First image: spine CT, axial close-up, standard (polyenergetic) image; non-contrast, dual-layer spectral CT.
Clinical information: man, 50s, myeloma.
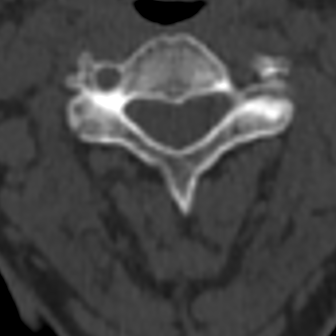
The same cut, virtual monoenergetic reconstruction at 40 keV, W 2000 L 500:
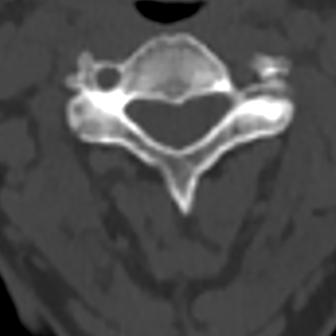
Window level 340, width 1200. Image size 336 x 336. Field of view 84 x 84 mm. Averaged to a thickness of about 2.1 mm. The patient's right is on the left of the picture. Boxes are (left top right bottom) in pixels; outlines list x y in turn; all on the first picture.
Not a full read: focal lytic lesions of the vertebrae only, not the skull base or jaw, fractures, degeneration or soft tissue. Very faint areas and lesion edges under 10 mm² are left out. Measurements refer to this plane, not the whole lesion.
Cervical spine.
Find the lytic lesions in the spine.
No lytic lesion was outlined on this cut.